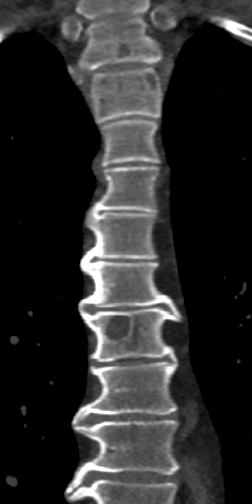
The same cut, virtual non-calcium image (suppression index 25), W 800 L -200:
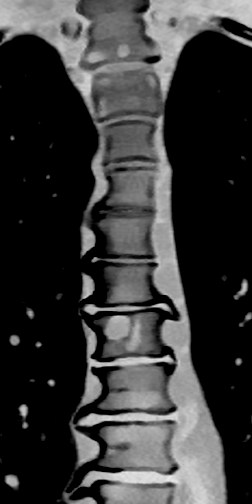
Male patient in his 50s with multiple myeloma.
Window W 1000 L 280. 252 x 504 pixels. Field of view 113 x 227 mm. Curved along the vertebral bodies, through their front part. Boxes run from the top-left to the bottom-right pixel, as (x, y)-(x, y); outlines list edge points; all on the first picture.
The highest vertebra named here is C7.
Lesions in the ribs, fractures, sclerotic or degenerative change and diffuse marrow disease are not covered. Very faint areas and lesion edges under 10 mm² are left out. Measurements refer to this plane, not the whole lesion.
Top picture: coronal reconstruction of a spine CT, standard (polyenergetic) image; non-contrast, dual-layer spectral CT.
The image shows C7 to T10.
Recorded lesions:
- 6 by 5 mm focal lytic lesion, at (117, 44)-(129, 56).
- 6 by 4 mm focal lytic lesion, at (146, 75)-(155, 86).
- 13 by 10 mm focal lytic lesion, in 2 parts (size of the first), outline (114, 316) (126, 316) (129, 319) (129, 330) (127, 334) (118, 341) (109, 338) (106, 333) (108, 321) and (127, 324)-(138, 350); mean about 30 HU.